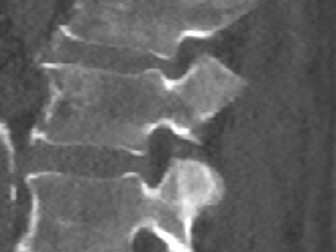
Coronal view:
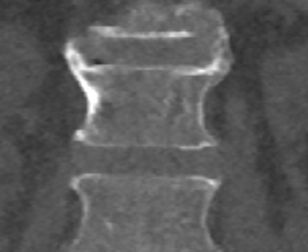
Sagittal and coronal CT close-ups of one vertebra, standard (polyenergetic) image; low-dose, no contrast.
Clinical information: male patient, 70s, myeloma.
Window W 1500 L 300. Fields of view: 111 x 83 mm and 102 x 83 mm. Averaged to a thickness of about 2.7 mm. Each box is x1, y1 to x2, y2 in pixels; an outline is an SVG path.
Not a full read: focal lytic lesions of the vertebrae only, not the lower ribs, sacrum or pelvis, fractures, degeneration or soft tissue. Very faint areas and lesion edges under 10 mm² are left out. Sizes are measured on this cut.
Lumbar spine.
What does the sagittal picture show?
7 mm osteolytic lesion, at x1=55 y1=100 x2=70 y2=120.
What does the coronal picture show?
- 7 mm osteolytic lesion, at x1=101 y1=101 x2=114 y2=122.
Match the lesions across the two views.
The lesion at x1=55 y1=100 x2=70 y2=120 (sagittal) is the one at x1=101 y1=101 x2=114 y2=122 (coronal): 5 mm front to back, 4 mm side to side, 7 mm tall.